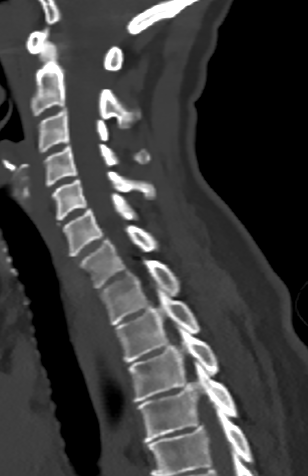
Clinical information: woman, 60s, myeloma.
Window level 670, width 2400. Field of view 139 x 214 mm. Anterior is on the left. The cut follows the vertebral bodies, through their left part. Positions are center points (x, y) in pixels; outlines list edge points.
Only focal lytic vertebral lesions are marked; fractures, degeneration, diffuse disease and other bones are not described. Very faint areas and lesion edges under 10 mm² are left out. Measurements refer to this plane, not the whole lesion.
Sagittal reconstruction of a spine CT, 40 keV virtual monoenergetic image; low-dose technique without contrast.
Vertebrae in view: C1 to T6.
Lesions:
No lytic lesion was outlined on this cut.